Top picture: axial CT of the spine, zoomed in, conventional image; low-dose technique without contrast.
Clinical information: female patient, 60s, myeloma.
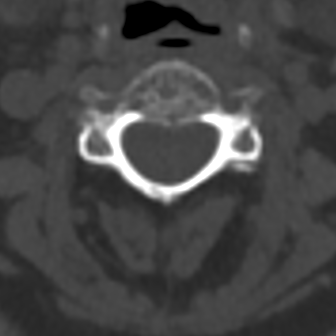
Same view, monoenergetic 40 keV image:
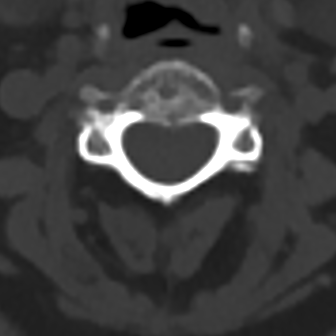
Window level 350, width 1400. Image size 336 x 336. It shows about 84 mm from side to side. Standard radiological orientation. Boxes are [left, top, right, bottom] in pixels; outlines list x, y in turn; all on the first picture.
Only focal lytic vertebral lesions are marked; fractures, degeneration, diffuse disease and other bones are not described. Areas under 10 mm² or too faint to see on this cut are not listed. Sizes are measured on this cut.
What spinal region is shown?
Region: cervical spine.
The vertebra's cross-section is at [76, 61, 261, 201].
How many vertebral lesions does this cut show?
Two osteolytic lesions.
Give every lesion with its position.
- Osteolytic lesion, 7 by 3 mm, at [129, 84, 143, 110].
- Osteolytic lesion, 8 by 4 mm, at [186, 77, 212, 98].